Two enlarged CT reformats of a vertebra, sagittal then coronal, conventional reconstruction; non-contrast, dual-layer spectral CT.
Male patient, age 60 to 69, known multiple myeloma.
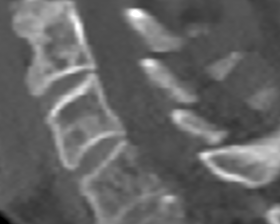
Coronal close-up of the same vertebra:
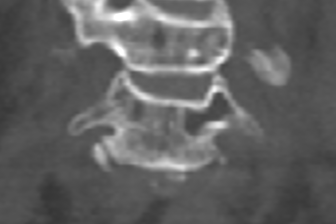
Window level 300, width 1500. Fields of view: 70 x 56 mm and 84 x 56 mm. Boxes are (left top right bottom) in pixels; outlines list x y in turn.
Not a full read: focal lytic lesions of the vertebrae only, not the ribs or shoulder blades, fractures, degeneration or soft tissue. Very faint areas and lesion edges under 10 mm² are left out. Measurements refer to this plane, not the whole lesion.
Cervical spine.
The pictures are centered on C5. Also in view: C4, C6 and C7.
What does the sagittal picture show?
Lytic lesion, 7 by 4 mm, at (62 100 86 122). Lytic lesion, 5 by 3 mm, at (118 160 137 174).
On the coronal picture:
5 by 3 mm lytic lesion, at (152 29 164 47). Lytic lesion, 5 by 3 mm, at (131 101 145 119). Lytic lesion, 13 by 6 mm, outline (217 94 222 95 230 110 221 118 207 120 196 134 190 134 185 128 185 114 207 109).
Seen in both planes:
Sagittal (62 100 86 122) matches coronal (131 101 145 119); AP 6 mm, transverse 4 mm, craniocaudal 6 mm.